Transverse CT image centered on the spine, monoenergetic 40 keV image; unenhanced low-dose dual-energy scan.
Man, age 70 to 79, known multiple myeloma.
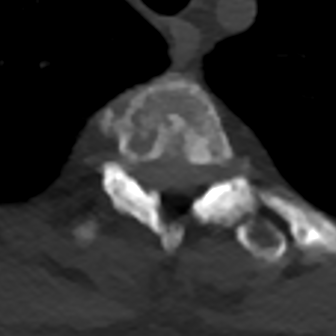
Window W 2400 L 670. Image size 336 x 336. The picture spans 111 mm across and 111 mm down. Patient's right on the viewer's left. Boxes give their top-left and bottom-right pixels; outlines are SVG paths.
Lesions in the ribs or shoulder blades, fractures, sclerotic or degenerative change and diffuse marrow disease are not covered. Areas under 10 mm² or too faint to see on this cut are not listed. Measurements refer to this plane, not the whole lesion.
The slice lies in the thoracic spine.
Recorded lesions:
[{"label": "focal lytic lesion", "size": "11 x 8 mm", "location": "outline M150 129L157 131L150 149L142 155L132 151L128 146L132 135L138 132L143 138Z"},
{"label": "focal lytic lesion", "size": "6 x 4 mm", "location": "x1=131 y1=108 x2=142 y2=127"}]